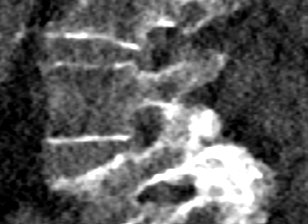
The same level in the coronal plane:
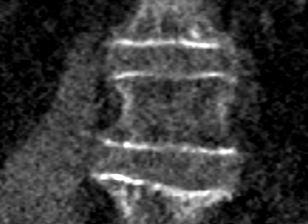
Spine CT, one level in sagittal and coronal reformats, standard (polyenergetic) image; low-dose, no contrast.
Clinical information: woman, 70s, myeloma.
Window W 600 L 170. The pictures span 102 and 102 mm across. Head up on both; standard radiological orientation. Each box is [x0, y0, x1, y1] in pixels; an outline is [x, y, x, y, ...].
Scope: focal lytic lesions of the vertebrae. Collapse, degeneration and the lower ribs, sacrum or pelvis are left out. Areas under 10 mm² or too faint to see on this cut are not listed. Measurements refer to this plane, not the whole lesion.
The pictures show the lumbar spine.
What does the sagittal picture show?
| Label | Size on this cut | Position |
|---|---|---|
| osteolytic lesion | 8 by 5 mm | [52, 120, 71, 135] |
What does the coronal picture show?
| Finding | Size | Location |
|---|---|---|
| osteolytic lesion | 11 by 8 mm | outline [218, 123, 228, 145, 218, 145, 215, 148, 202, 146, 203, 140, 198, 134, 202, 133, 206, 137, 213, 136] |
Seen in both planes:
The lesion at [52, 120, 71, 135] (sagittal) is the one at [198, 123, 228, 148] (coronal): 6 mm front to back, 10 mm side to side, 8 mm tall.